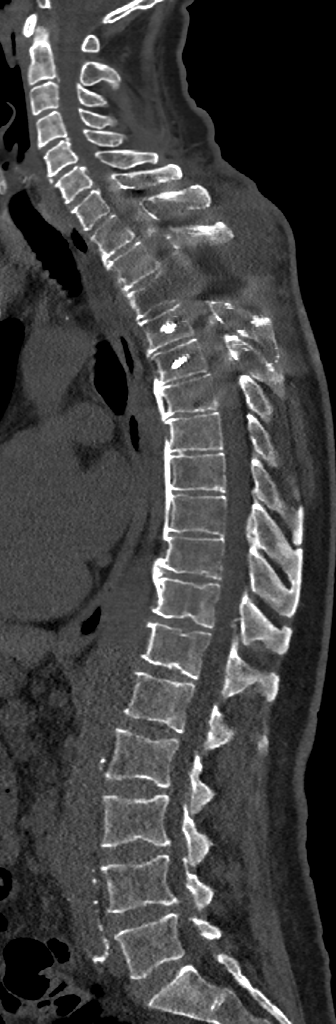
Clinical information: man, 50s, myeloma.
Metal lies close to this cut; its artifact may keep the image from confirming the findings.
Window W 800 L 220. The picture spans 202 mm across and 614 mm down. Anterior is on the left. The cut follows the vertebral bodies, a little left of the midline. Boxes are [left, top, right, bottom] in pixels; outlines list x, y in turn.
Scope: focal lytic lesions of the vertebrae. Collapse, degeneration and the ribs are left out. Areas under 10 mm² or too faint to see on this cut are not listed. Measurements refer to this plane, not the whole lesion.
Spine CT, sagittal reformat, conventional reconstruction; low-dose, no contrast.
Vertebrae in view: C1 to L5.
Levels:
C1: [23, 14, 99, 52]; C2: [28, 29, 119, 88]; C3: [29, 82, 106, 114]; C4: [36, 108, 115, 147]; C5: [44, 129, 124, 180]; C6: [55, 150, 157, 202]; C7: [72, 164, 181, 229]; T1: [91, 186, 209, 263]; T2: [105, 224, 232, 290]; T3: [126, 273, 178, 318]; T4: [139, 303, 276, 354]; T5: [150, 336, 283, 394]; T6: [154, 375, 271, 419]; T7: [164, 412, 297, 493]; T8: [164, 453, 303, 543]; T9: [163, 493, 302, 586]; T10: [156, 531, 299, 616]; T11: [153, 567, 291, 653]; T12: [141, 623, 278, 700]; L1: [125, 673, 268, 749]; L2: [105, 729, 213, 812]; L3: [101, 796, 209, 865]; L4: [101, 856, 213, 912]; L5: [114, 914, 221, 978]
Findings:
8 by 3 mm lytic lesion, at [122, 273, 131, 281]. Lytic lesion, 17 by 12 mm, at [176, 458, 197, 484]. Lytic lesion, 12 by 7 mm, at [114, 754, 125, 773].
Total: three lytic lesions. Largest: 17 by 12 mm.